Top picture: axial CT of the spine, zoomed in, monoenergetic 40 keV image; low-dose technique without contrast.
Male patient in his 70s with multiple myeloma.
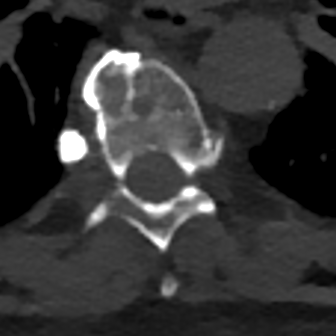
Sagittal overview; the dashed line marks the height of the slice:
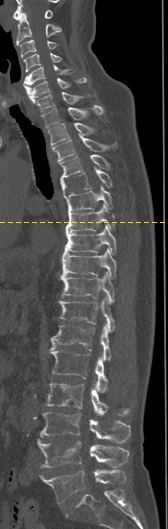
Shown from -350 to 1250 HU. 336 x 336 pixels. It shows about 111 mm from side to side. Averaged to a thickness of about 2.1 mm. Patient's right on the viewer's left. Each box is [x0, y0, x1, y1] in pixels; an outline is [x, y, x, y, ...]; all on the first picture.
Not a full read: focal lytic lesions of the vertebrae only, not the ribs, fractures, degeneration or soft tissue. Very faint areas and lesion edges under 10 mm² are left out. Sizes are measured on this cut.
This is T7.
Vertebra: [82, 50, 214, 247].
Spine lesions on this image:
[{"label": "focal lytic lesion", "size": "14 mm", "location": "[100, 72, 125, 111]"},
{"label": "focal lytic lesion", "size": "8 mm", "location": "[132, 97, 154, 114]"},
{"label": "focal lytic lesion", "size": "7 mm", "location": "[189, 127, 199, 147]"}]